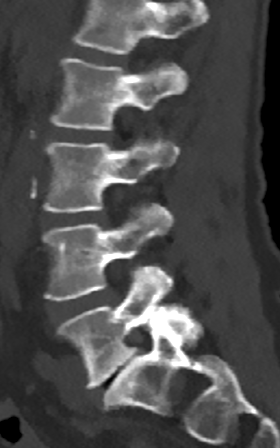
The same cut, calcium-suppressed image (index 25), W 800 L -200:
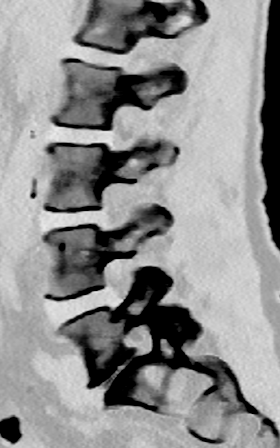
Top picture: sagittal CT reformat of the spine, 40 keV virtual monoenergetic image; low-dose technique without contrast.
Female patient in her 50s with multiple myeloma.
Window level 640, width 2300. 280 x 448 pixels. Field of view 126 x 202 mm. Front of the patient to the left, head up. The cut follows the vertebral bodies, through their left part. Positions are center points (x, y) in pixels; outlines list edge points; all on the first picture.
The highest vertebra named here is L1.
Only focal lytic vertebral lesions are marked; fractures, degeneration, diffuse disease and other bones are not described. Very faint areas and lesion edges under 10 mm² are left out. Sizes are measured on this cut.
Levels shown: L1 to L5.
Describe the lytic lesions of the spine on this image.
6 x 5 mm osteolytic lesion, at center (134, 164).